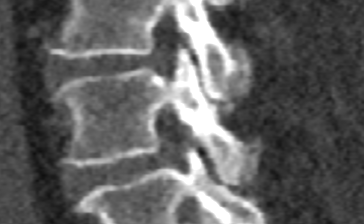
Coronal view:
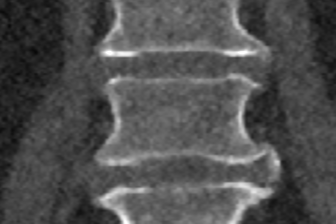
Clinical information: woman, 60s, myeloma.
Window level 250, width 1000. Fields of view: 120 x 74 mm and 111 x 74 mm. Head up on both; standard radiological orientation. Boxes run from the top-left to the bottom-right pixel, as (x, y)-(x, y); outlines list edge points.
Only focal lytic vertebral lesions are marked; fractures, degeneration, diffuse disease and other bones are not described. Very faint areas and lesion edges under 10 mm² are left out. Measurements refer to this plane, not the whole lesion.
Sagittal and coronal CT close-ups of one vertebra, conventional reconstruction; unenhanced low-dose dual-energy scan.
Region: lumbar spine.
Centered on L4. Also in view: L3 and L5.
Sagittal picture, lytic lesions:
| Label | Size on this cut | Position |
|---|---|---|
| focal osteolytic lesion | 10 mm | (99, 94)-(128, 111) |
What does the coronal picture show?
| Label | Size on this cut | Position |
|---|---|---|
| focal osteolytic lesion | 7 mm | (123, 97)-(139, 114) |
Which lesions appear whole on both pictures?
The lesion at (99, 94)-(128, 111) (sagittal) is the one at (123, 97)-(139, 114) (coronal): 10 mm front to back, 5 mm side to side, 6 mm tall.